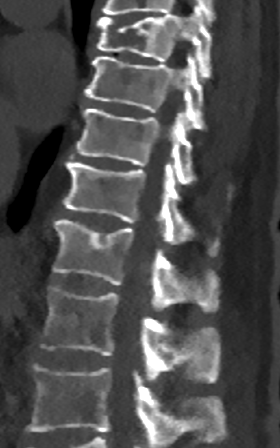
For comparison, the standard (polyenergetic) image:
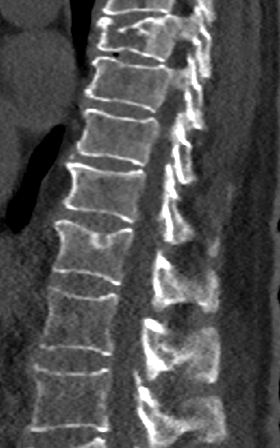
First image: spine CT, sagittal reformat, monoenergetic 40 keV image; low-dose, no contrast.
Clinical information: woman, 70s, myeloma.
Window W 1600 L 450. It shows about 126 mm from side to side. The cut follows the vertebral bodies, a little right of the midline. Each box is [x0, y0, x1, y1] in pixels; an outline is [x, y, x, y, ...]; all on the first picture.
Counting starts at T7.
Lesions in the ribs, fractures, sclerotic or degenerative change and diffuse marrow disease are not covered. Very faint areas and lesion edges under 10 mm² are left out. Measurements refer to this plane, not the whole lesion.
The image shows T7 to L3.
Vertebrae:
T7: [103, 0, 215, 21]; T8: [97, 7, 211, 77]; T9: [84, 55, 202, 128]; T10: [76, 109, 194, 184]; T11: [63, 162, 217, 255]; T12: [54, 220, 217, 311]; L1: [40, 287, 220, 381]; L2: [28, 367, 224, 447]; L3: [76, 437, 107, 447]
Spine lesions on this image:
- Osteolytic lesion, partly visible, at [136, 0, 146, 7].
- Osteolytic lesion, 1.9 x 1.0 cm, at [108, 25, 146, 49].
- Osteolytic lesion, 0.7 x 0.5 cm, at [121, 69, 131, 84].
- Osteolytic lesion, 1.2 x 0.7 cm, at [90, 321, 105, 347].
- Osteolytic lesion, 1.5 x 1.2 cm, at [71, 391, 98, 423].